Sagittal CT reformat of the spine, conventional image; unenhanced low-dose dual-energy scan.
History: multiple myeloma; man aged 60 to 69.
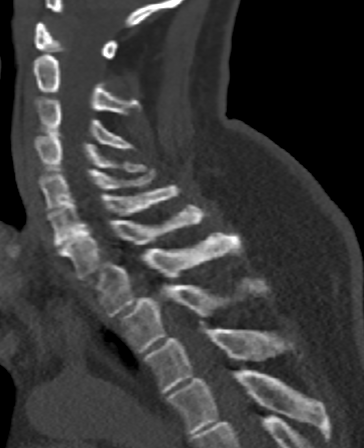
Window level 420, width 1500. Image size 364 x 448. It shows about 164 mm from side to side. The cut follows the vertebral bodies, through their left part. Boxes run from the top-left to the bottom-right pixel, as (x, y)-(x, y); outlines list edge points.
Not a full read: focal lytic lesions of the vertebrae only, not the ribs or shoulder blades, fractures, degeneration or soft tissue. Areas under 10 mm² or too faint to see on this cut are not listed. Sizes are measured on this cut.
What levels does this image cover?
Vertebrae in view: C1 to T5.
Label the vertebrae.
C1: (34, 23)-(116, 59); C2: (32, 54)-(140, 112); C3: (35, 98)-(131, 148); C4: (34, 137)-(148, 172); C5: (39, 170)-(155, 209); C6: (47, 185)-(179, 245); C7: (58, 205)-(203, 279); T1: (96, 232)-(240, 315); T2: (123, 279)-(268, 351); T3: (145, 324)-(294, 392); T4: (167, 370)-(331, 438); T5: (192, 416)-(305, 447)
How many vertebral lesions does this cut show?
No lytic lesion is recorded on this cut.